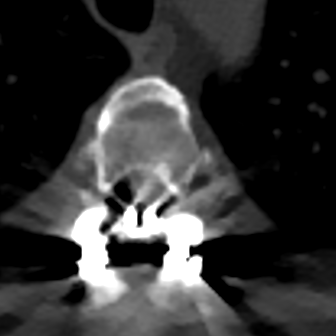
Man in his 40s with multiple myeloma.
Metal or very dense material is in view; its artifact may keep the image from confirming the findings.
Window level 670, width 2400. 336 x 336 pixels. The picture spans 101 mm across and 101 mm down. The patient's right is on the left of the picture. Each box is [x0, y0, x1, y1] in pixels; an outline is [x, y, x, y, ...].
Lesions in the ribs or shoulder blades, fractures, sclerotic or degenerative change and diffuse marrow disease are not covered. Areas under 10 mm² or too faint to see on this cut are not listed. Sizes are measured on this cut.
Transverse CT image centered on the spine, virtual monoenergetic reconstruction at 40 keV; unenhanced low-dose dual-energy scan.
Thoracic spine.
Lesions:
No lytic lesion was outlined on this cut.